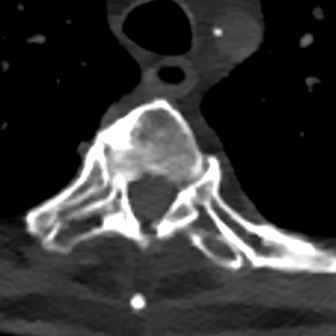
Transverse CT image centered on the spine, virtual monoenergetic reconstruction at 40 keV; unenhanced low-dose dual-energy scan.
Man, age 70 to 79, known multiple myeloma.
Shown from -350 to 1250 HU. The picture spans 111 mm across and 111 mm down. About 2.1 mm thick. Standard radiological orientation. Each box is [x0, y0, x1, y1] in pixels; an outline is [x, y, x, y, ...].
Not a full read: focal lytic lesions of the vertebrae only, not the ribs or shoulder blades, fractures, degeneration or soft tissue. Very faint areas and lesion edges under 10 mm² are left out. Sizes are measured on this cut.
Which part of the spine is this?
Thoracic spine.
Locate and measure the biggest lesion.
No lytic lesion was outlined on this cut.